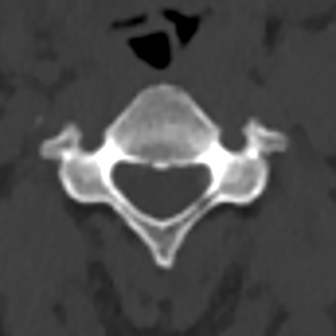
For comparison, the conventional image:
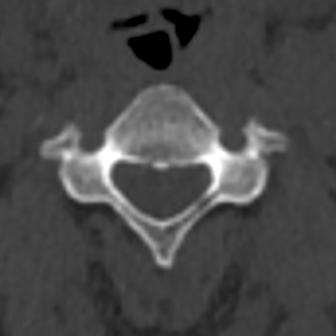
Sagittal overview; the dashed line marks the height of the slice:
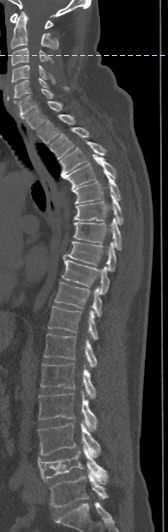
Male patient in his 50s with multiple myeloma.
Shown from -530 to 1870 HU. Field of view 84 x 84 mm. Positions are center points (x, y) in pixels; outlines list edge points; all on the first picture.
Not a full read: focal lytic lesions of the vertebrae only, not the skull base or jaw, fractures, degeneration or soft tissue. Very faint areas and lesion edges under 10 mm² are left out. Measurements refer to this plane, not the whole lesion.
Top picture: transverse CT image centered on the spine, 40 keV virtual monoenergetic image; unenhanced low-dose dual-energy scan.
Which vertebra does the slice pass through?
This is C3.
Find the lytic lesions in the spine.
No lytic lesion was outlined on this cut.